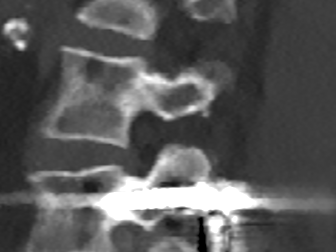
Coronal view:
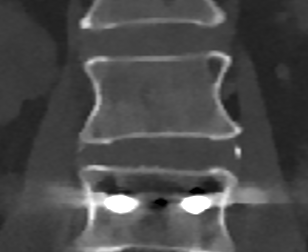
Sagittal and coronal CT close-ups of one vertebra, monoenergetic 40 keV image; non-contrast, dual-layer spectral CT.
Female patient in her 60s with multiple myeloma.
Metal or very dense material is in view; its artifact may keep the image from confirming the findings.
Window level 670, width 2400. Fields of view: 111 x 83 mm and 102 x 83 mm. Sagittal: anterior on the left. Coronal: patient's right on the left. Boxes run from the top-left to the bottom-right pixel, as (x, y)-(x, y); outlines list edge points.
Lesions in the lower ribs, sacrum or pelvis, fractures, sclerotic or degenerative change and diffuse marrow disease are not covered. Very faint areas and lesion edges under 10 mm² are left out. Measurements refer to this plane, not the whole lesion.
Region: lumbar spine.
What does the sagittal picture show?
[{"label": "lytic lesion", "size": "6 by 6 mm", "location": "(85, 58)-(103, 77)"},
{"label": "lytic lesion", "size": "6 by 3 mm", "location": "(78, 231)-(88, 247)"}]
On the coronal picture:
[{"label": "lytic lesion", "size": "7 by 4 mm", "location": "(207, 58)-(220, 79)"}]
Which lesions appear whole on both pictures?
The lesion at (85, 58)-(103, 77) (sagittal) is the one at (207, 58)-(220, 79) (coronal): 6 mm front to back, 4 mm side to side, 7 mm tall.